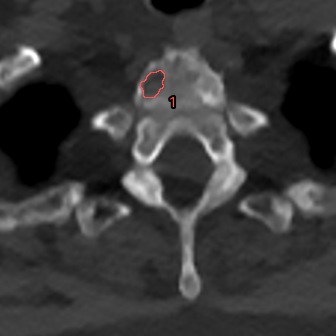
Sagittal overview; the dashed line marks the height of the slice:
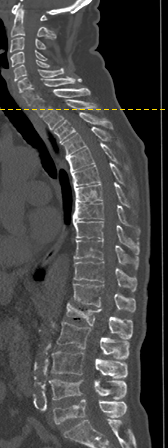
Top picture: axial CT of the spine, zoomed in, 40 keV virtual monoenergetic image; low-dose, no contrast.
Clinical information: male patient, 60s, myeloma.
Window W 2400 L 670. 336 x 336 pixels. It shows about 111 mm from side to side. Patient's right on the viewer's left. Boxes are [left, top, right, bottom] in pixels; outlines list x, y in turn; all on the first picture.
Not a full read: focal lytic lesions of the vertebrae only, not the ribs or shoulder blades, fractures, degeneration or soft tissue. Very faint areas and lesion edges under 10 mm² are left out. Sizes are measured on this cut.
The slice cuts parts of T1, T2 and T3.
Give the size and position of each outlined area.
1. Focal lytic lesion, 10 x 6 mm, at [141, 71, 163, 96].